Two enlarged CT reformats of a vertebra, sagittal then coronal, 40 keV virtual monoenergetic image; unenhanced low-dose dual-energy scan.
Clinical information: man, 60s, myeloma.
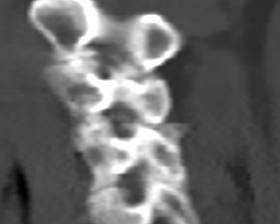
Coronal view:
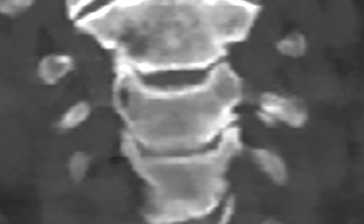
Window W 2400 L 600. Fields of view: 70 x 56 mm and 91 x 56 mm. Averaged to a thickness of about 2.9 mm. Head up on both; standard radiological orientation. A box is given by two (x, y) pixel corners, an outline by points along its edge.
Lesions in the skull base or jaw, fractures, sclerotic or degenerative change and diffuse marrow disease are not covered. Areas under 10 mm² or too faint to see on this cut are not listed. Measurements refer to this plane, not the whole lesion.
Region: cervical spine.
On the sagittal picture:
Focal osteolytic lesion, 0.9 x 0.5 cm, at (46, 15)-(77, 43).
Focal osteolytic lesion, 0.6 x 0.4 cm, at (67, 84)-(89, 101).
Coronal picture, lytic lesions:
- Focal osteolytic lesion, 0.7 x 0.6 cm, at (122, 27)-(147, 55).
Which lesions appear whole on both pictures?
The lesion at (46, 15)-(77, 43) (sagittal) is the one at (122, 27)-(147, 55) (coronal): 8 mm front to back, 6 mm side to side, 7 mm tall.